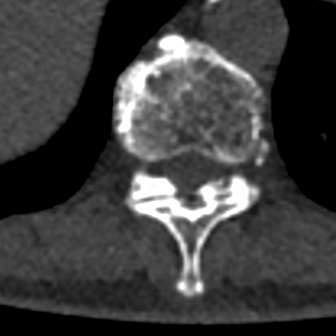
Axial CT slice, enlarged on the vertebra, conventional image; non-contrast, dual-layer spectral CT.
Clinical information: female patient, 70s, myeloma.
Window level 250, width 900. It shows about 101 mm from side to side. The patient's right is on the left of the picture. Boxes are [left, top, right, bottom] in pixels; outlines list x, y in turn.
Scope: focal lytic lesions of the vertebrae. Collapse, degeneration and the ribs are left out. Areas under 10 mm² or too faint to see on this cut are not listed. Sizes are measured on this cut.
The slice lies in the thoracic spine.
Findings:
8 x 6 mm focal osteolytic lesion, in 2 parts (size of the first), [148, 74, 173, 96] and outline [166, 123, 175, 123, 178, 129, 193, 134, 195, 141, 187, 145, 181, 144, 177, 137, 165, 128].
In all, one focal osteolytic lesion on this image.